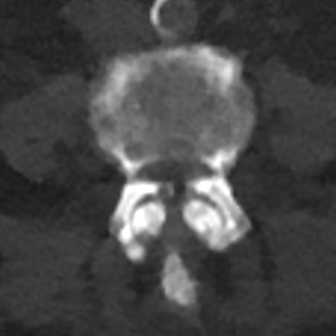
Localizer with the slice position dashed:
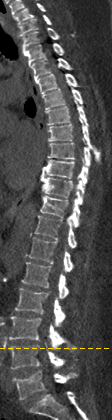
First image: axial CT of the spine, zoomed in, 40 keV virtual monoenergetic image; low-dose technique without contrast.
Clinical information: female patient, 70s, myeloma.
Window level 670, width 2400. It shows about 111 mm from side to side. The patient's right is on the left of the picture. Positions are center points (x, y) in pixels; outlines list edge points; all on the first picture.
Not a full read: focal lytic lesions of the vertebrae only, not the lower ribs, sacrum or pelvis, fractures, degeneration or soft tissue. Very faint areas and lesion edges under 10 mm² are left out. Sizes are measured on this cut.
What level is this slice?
Levels in the slice: L3 and L4.
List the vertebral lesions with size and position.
No lytic lesion is recorded on this cut.